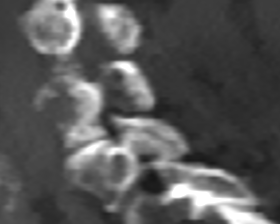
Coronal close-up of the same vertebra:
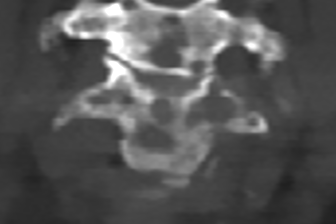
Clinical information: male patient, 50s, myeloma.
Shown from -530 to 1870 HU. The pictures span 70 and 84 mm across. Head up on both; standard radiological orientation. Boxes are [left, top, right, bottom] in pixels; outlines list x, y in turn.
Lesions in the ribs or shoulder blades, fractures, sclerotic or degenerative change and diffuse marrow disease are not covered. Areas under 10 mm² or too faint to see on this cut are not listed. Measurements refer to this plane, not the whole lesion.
Sagittal and coronal CT close-ups of one vertebra, monoenergetic 40 keV image; unenhanced low-dose dual-energy scan.
Cervical and thoracic spine.
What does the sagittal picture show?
- Focal osteolytic lesion, 8 x 6 mm, at [48, 91, 74, 123].
- Focal osteolytic lesion, 10 x 5 mm, seen as 2 separate areas, of which the first was measured, outline [89, 167, 98, 171, 102, 188, 113, 192, 112, 200, 103, 201, 104, 195, 93, 183, 81, 180] and [111, 155, 125, 178].
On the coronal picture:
Focal osteolytic lesion, 9 x 7 mm, at [151, 39, 184, 67].
Focal osteolytic lesion, 8 x 6 mm, seen as 2 separate areas, of which the first was measured, [140, 123, 171, 149] and [151, 99, 173, 125].
Focal osteolytic lesion, 13 x 8 mm, at [186, 91, 231, 127].
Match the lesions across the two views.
The lesion at [48, 91, 74, 123] (sagittal) is the one at [186, 91, 231, 127] (coronal): 7 mm front to back, 11 mm side to side, 9 mm tall.